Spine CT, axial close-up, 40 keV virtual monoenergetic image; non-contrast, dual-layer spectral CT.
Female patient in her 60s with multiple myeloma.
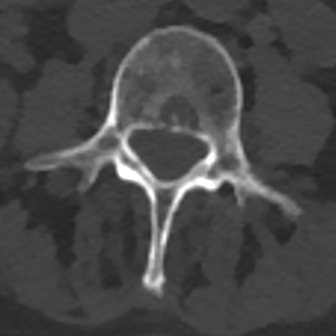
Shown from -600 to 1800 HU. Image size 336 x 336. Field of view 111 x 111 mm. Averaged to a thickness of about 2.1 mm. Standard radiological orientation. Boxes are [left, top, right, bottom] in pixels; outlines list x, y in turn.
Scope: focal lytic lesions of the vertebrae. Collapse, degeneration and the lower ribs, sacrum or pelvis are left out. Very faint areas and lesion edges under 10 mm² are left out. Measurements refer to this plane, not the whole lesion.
Region: lumbar spine.
Vertebra: [27, 26, 297, 291].
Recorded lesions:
- 0.5 x 0.4 cm lytic lesion, at [143, 82, 156, 93].
- 1.4 x 1.0 cm lytic lesion, outline [173, 94, 185, 97, 195, 110, 198, 116, 197, 128, 191, 128, 188, 120, 181, 124, 176, 114, 169, 118, 170, 122, 159, 119, 164, 103].